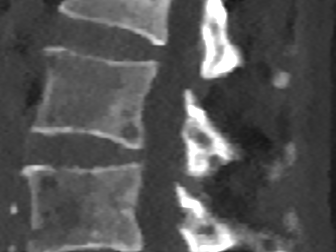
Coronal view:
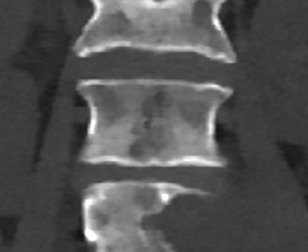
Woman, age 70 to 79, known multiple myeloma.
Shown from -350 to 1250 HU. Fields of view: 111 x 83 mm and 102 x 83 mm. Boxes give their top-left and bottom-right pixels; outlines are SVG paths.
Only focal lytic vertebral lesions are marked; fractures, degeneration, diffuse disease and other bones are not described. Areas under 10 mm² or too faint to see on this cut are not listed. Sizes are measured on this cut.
Sagittal and coronal CT close-ups of one vertebra, monoenergetic 40 keV image; non-contrast, dual-layer spectral CT.
Region: lumbar spine.
Centered on L2. Neighbors in view: L1 and L3.
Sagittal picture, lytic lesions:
- Osteolytic lesion, 6 by 5 mm, at x1=121 y1=124 x2=137 y2=140.
- Osteolytic lesion, 14 by 10 mm, at x1=43 y1=200 x2=79 y2=229.
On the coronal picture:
- Osteolytic lesion, partly visible, at x1=192 y1=0 x2=211 y2=26.
- Osteolytic lesion, 6 by 5 mm, at x1=129 y1=141 x2=143 y2=158.
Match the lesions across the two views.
Sagittal x1=121 y1=124 x2=137 y2=140 matches coronal x1=129 y1=141 x2=143 y2=158; AP 5 mm, transverse 5 mm, craniocaudal 6 mm.